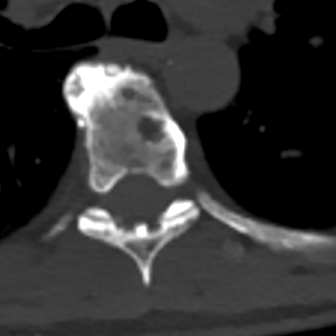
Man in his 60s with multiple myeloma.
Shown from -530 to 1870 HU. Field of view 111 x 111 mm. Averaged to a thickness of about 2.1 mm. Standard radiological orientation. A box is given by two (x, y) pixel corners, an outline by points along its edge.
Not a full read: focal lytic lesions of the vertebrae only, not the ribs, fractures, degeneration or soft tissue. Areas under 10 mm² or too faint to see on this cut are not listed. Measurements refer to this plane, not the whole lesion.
Axial CT of the spine, zoomed in, virtual monoenergetic reconstruction at 40 keV; low-dose technique without contrast.
The slice lies in the thoracic spine.
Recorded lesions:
[{"label": "focal lytic lesion", "size": "5 by 4 mm", "location": "(122, 88)-(136, 99)"},
{"label": "focal lytic lesion", "size": "10 by 7 mm", "location": "(137, 118)-(162, 140)"}]